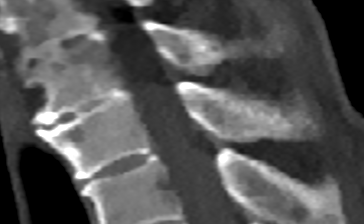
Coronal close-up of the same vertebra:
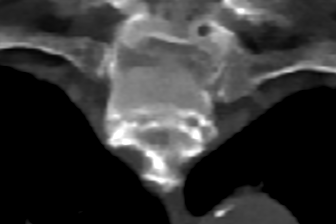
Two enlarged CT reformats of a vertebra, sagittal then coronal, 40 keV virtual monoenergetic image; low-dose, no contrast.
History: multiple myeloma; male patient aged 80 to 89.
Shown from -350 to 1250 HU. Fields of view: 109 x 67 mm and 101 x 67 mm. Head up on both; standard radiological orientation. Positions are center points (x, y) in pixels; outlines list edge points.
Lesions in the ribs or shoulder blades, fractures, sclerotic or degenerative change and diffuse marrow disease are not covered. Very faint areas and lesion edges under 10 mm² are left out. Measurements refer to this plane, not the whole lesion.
Cervical and thoracic spine.
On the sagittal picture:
0.5 x 0.4 cm focal osteolytic lesion, at center (76, 134).
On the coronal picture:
0.7 x 0.4 cm focal osteolytic lesion, at center (157, 137).
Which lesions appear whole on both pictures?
Sagittal center (76, 134) matches coronal center (157, 137); AP 4 mm, transverse 7 mm, craniocaudal 4 mm.